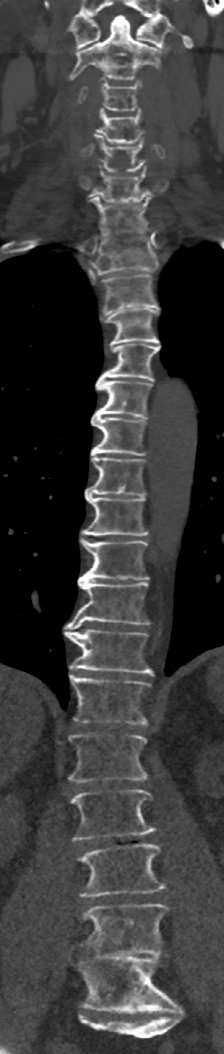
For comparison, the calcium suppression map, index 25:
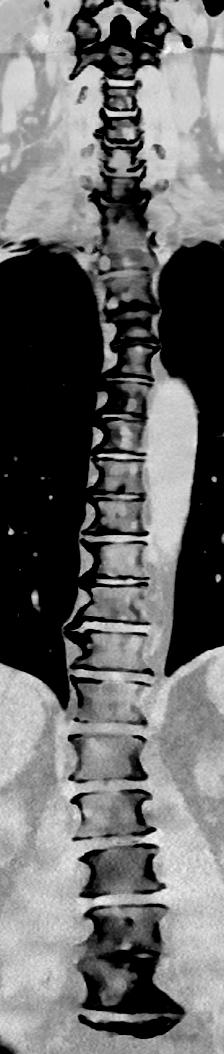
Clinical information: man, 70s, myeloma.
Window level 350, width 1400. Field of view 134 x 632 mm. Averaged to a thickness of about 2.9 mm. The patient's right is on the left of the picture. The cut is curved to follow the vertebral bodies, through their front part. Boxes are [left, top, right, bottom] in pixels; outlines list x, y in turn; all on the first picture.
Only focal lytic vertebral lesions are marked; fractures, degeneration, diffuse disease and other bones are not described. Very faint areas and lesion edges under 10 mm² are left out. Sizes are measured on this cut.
Top picture: coronal CT reformat of the spine, standard (polyenergetic) image; low-dose, no contrast.
Vertebrae in view: C1 to L5.
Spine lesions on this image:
6 by 4 mm focal osteolytic lesion, at [94, 53, 103, 60].
17 by 10 mm focal osteolytic lesion, at [109, 45, 132, 64]; mean about 80 HU.
5 by 3 mm focal osteolytic lesion, at [141, 53, 148, 58].
6 by 3 mm focal osteolytic lesion, in 2 parts (size of the first), [127, 98, 131, 107] and [119, 101, 123, 107].
9 by 8 mm focal osteolytic lesion, at [122, 125, 134, 138]; mean about 20 HU.
14 by 12 mm focal osteolytic lesion, at [110, 150, 130, 170]; mean about 50 HU.
8 by 6 mm focal osteolytic lesion, at [112, 184, 122, 195].
7 by 6 mm focal osteolytic lesion, in 2 parts (size of the first), [118, 219, 127, 228] and [125, 212, 131, 217].
8 by 6 mm focal osteolytic lesion, at [99, 256, 109, 269]; mean about 70 HU.
17 by 6 mm focal osteolytic lesion, at [119, 241, 146, 251]; mean about 40 HU.
5 by 3 mm focal osteolytic lesion, at [122, 258, 127, 264].
8 by 6 mm focal osteolytic lesion, in 2 parts (size of the first), [107, 297, 118, 308] and [121, 294, 132, 301].
8 by 3 mm focal osteolytic lesion, at [131, 330, 143, 335].
4 by 3 mm focal osteolytic lesion, at [122, 366, 128, 371].
16 by 8 mm focal osteolytic lesion, at [130, 345, 142, 371]; mean about 60 HU.
8 by 5 mm focal osteolytic lesion, at [127, 399, 135, 410].
15 by 8 mm focal osteolytic lesion, at [120, 424, 132, 448]; mean about 30 HU.
8 by 6 mm focal osteolytic lesion, at [107, 479, 117, 489].
5 by 3 mm focal osteolytic lesion, at [127, 483, 131, 490].
7 by 5 mm focal osteolytic lesion, at [130, 464, 137, 474].
17 by 11 mm focal osteolytic lesion, at [99, 502, 126, 519]; mean about 40 HU.
20 by 16 mm focal osteolytic lesion, at [103, 547, 134, 576]; mean about 30 HU.
15 by 8 mm focal osteolytic lesion, at [123, 636, 142, 654]; mean about 30 HU.
5 by 4 mm focal osteolytic lesion, at [88, 738, 95, 744].
7 by 6 mm focal osteolytic lesion, at [84, 806, 93, 816].
9 by 7 mm focal osteolytic lesion, at [122, 808, 133, 822]; mean about -20 HU.
9 by 4 mm focal osteolytic lesion, in 2 parts (size of the first), [114, 908, 127, 917] and [102, 909, 109, 913].
9 by 6 mm focal osteolytic lesion, at [119, 939, 131, 949].
24 by 14 mm focal osteolytic lesion, outline [102, 964, 107, 965, 110, 970, 127, 971, 125, 974, 127, 981, 126, 988, 117, 1000, 115, 1000, 112, 995, 112, 993, 115, 990, 115, 986, 107, 982, 107, 977, 104, 973]; mean about 20 HU.